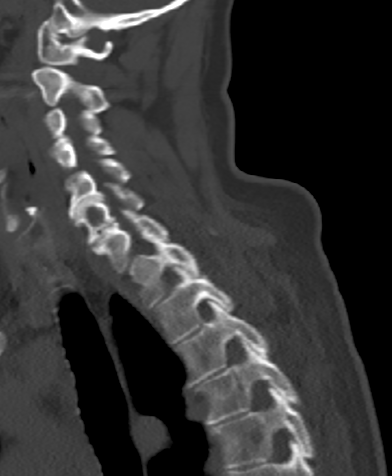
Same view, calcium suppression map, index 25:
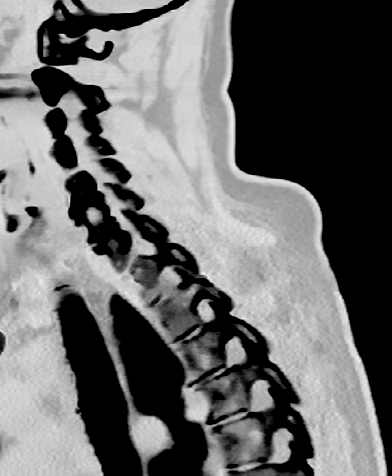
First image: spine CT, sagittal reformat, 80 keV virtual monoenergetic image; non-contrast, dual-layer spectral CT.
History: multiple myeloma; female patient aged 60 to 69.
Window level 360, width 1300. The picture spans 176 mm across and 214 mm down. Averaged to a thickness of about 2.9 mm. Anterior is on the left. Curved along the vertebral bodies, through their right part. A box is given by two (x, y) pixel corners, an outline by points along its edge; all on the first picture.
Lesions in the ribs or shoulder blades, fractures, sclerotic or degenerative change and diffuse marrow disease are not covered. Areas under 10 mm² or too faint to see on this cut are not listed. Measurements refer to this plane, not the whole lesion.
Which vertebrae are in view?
Vertebrae in view: C1 to T6.
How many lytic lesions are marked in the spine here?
Three lytic lesions.
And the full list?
- Lytic lesion, 8 by 6 mm, at (87, 207)-(102, 224).
- Lytic lesion, 9 by 6 mm, at (195, 350)-(209, 366).
- Lytic lesion, 7 by 5 mm, at (251, 430)-(261, 443).